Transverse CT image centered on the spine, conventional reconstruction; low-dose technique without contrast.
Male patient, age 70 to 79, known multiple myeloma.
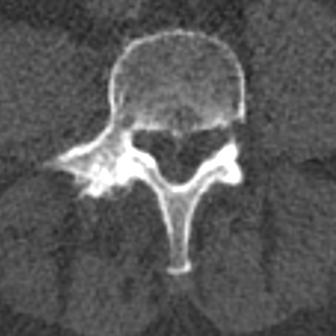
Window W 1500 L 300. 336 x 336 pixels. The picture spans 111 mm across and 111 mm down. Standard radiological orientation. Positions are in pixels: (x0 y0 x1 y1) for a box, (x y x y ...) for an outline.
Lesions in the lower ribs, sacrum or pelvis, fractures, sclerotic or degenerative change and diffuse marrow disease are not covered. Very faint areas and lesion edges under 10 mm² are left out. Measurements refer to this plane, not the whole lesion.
The slice lies in the lumbar spine.
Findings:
No focal lytic lesion is marked on this image.